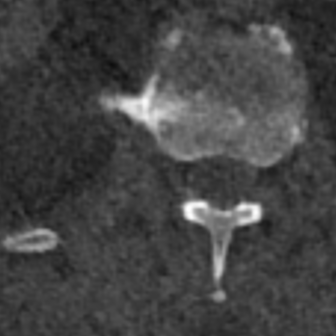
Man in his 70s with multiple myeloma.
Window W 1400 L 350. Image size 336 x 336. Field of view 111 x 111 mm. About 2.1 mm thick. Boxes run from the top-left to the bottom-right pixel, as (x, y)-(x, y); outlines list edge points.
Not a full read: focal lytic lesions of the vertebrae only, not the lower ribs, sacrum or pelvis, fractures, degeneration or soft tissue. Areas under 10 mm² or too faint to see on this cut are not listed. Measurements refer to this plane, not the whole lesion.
Axial CT of the spine, zoomed in, standard (polyenergetic) image; low-dose technique without contrast.
Lumbar spine.
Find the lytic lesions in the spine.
No focal lytic lesion is marked on this image.